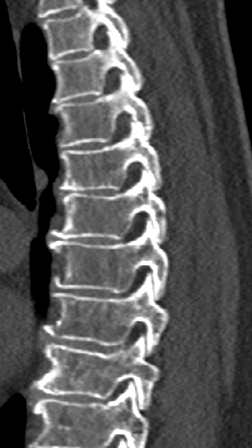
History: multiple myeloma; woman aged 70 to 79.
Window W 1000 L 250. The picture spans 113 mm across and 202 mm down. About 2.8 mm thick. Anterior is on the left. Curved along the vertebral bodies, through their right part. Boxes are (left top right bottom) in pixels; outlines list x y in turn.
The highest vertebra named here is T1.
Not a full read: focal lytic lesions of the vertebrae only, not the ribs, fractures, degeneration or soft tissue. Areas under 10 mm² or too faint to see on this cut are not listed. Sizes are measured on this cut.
Spine CT, sagittal reformat, standard (polyenergetic) image; low-dose technique without contrast.
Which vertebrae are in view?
Vertebrae in view: T1 to T10.
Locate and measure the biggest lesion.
Focal lytic lesion, 1.9 x 1.3 cm, at (73 197 103 232); about 120 HU inside.
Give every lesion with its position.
- Focal lytic lesion, 1.9 x 1.3 cm, at (73 197 103 232); about 120 HU inside.
- Focal lytic lesion, 0.5 x 0.3 cm, at (98 360 108 366).
- Focal lytic lesion, 0.7 x 0.5 cm, at (59 411 72 424).